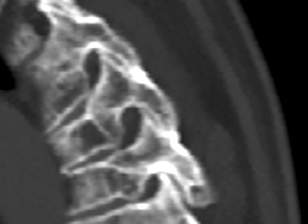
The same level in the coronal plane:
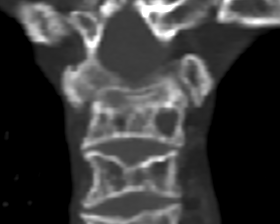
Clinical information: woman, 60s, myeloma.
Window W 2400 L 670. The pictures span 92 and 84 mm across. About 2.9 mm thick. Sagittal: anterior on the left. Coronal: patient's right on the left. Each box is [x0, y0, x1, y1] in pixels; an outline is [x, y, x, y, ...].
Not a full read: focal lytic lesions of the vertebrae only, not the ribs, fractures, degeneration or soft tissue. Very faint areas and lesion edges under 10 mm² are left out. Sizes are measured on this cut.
Sagittal and coronal CT close-ups of one vertebra, virtual monoenergetic reconstruction at 40 keV; unenhanced low-dose dual-energy scan.
Thoracic spine.
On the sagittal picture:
Focal osteolytic lesion, 0.9 x 0.3 cm, at [54, 88, 78, 110].
Focal osteolytic lesion, 0.8 x 0.7 cm, at [80, 122, 105, 149].
Focal osteolytic lesion, 0.6 x 0.3 cm, at [106, 174, 124, 187].
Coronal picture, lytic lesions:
Focal osteolytic lesion, 0.8 x 0.7 cm, at [155, 110, 177, 136].
Focal osteolytic lesion, 0.9 x 0.4 cm, seen as 2 separate areas, of which the first was measured, [107, 162, 123, 188] and [149, 162, 167, 177].
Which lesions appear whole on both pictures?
Sagittal [80, 122, 105, 149] matches coronal [155, 110, 177, 136]; AP 8 mm, transverse 7 mm, craniocaudal 8 mm.